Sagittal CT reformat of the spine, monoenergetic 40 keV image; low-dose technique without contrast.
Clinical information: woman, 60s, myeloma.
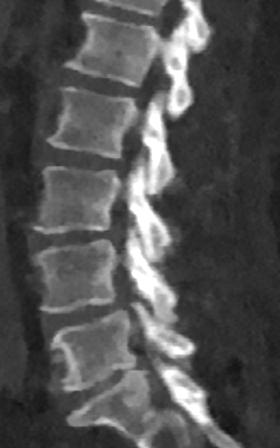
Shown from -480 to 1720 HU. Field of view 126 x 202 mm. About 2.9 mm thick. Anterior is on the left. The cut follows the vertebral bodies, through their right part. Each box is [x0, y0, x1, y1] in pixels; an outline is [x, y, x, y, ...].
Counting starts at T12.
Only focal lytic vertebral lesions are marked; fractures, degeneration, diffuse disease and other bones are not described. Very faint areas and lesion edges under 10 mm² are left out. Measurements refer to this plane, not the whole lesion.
Vertebrae in view: T12 to L5.
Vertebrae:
T12: [97, 0, 211, 50]; L1: [65, 12, 191, 114]; L2: [47, 88, 174, 193]; L3: [32, 164, 172, 261]; L4: [36, 230, 176, 322]; L5: [51, 303, 194, 391]
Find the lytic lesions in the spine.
5 x 3 mm focal lytic lesion, at [73, 261, 80, 269].
In all, one focal lytic lesion on this image.